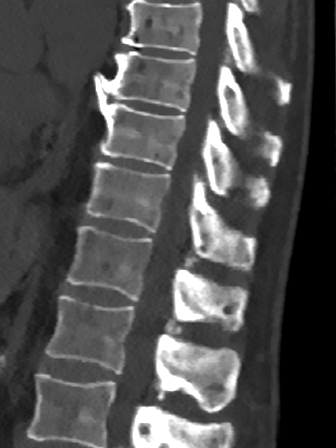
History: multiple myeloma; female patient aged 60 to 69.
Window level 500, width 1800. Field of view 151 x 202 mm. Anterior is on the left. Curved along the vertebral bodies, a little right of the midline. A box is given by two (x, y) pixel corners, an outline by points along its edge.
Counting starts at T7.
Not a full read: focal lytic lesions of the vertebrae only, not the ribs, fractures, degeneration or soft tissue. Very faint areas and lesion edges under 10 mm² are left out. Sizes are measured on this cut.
Spine CT, sagittal reformat, 40 keV virtual monoenergetic image; non-contrast, dual-layer spectral CT.
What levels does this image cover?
The image shows T7 to L2.
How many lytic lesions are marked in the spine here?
Two focal osteolytic lesions.
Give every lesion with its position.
- 6 x 2 mm focal osteolytic lesion, at (146, 16)-(151, 27).
- 6 x 4 mm focal osteolytic lesion, at (137, 62)-(145, 74).